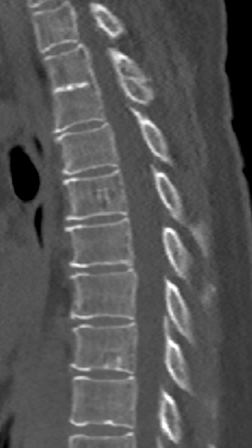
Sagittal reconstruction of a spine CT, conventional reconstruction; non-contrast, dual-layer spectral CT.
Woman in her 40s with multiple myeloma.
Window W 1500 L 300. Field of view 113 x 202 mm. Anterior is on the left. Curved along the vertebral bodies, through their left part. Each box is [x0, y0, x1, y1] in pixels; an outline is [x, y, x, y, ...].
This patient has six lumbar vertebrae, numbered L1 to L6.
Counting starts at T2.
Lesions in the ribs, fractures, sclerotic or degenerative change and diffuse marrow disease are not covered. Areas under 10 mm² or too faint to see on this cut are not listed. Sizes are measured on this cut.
Vertebrae in view: T2 to T11.
Spine lesions on this image:
[{"label": "lytic lesion", "size": "6 by 4 mm", "location": "[58, 8, 68, 18]"},
{"label": "lytic lesion", "size": "8 by 4 mm", "location": "[55, 66, 64, 82]"}]